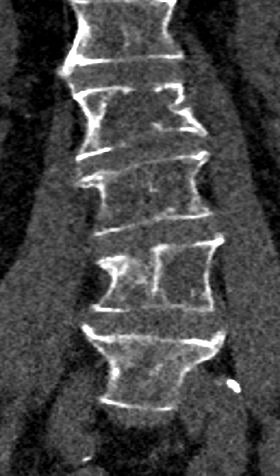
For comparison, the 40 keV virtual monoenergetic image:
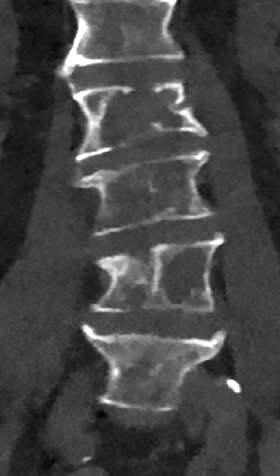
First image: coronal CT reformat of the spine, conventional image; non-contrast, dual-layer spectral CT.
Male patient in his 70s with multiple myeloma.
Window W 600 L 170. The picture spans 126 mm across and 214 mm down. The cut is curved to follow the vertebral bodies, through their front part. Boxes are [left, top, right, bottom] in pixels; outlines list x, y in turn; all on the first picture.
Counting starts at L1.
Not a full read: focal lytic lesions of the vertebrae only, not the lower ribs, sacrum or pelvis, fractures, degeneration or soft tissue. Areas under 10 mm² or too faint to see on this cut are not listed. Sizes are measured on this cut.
The image shows L1 to L5.
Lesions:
| Finding | Size | Location |
|---|---|---|
| lytic lesion | 5 by 3 mm | [106, 43, 117, 50] |
| lytic lesion | 9 by 6 mm | [87, 93, 101, 109] |
| lytic lesion | 39 by 24 mm, about 30 HU inside | outline [134, 90, 169, 91, 173, 98, 166, 106, 179, 116, 181, 125, 165, 126, 160, 121, 151, 121, 144, 131, 114, 145, 103, 145, 102, 122, 109, 101, 116, 91, 127, 94] |
| lytic lesion | 42 by 21 mm, about 30 HU inside | outline [177, 160, 186, 165, 183, 177, 179, 172, 172, 171, 167, 178, 181, 180, 183, 184, 173, 189, 168, 196, 168, 204, 158, 209, 151, 200, 149, 217, 133, 223, 114, 225, 114, 217, 121, 208, 109, 200, 109, 184, 119, 183, 132, 190, 147, 188, 152, 194, 159, 193, 160, 187, 154, 180, 155, 174, 160, 170, 159, 164] |
| lytic lesion | 12 by 10 mm, about 40 HU inside | [122, 284, 146, 307] |
| lytic lesion | 28 by 19 mm, about 30 HU inside | outline [188, 248, 200, 248, 205, 255, 201, 277, 203, 286, 192, 288, 187, 298, 178, 303, 172, 303, 167, 297, 167, 291, 161, 285, 163, 266] |
| lytic lesion | 14 by 8 mm, about 30 HU inside | [123, 358, 150, 382] |